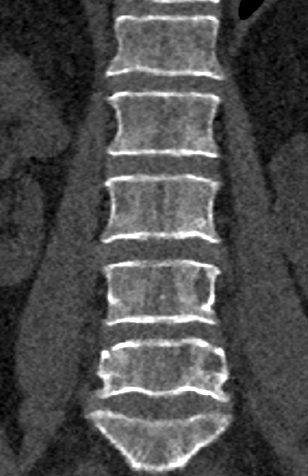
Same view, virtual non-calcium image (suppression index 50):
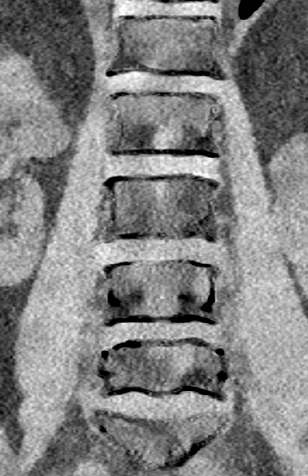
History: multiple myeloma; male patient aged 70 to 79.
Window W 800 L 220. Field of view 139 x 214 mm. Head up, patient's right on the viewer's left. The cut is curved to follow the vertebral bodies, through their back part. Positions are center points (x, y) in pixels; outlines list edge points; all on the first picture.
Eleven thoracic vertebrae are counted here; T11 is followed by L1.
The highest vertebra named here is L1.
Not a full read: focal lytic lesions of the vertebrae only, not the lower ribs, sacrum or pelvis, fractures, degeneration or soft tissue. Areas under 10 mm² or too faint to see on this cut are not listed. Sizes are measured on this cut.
Top picture: coronal CT reformat of the spine, conventional image; unenhanced low-dose dual-energy scan.
Vertebrae in view: L1 to L5.
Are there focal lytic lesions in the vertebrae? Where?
[{"label": "focal lytic lesion", "size": "1.5 x 0.7 cm", "location": "outline (200, 269) (204, 270) (209, 283) (207, 287) (207, 297) (204, 301) (199, 300) (195, 290) (195, 278)"},
{"label": "focal lytic lesion", "size": "1.4 x 0.8 cm", "location": "outline (185, 345) (190, 347) (188, 351) (192, 364) (187, 367) (183, 366) (181, 368) (183, 372) (178, 373) (175, 370) (174, 363) (180, 361) (178, 356) (180, 348)"},
{"label": "focal lytic lesion", "size": "0.8 x 0.7 cm", "location": "center (212, 363)"}]